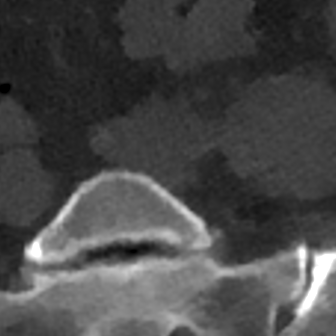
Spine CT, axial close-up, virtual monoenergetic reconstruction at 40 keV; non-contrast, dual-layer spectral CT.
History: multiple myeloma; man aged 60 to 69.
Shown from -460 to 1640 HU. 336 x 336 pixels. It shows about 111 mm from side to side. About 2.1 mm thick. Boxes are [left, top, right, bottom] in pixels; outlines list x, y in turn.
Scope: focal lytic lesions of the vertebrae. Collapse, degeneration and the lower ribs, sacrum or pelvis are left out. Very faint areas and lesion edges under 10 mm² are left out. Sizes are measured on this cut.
Region: lumbar spine.
The slice passes through L5.
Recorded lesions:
No lytic lesion is recorded on this cut.